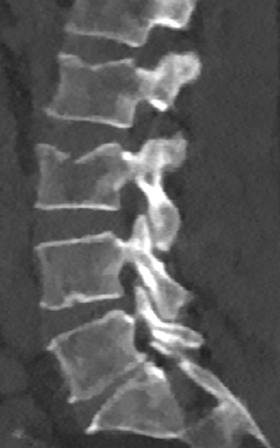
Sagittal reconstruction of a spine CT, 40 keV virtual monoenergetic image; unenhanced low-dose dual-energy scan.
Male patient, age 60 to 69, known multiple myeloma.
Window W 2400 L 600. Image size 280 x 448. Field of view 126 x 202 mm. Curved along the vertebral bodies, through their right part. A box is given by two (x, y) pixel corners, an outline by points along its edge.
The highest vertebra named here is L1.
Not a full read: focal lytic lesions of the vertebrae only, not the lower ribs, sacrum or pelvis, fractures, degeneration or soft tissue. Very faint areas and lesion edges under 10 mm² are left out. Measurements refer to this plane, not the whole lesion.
The image shows L1 to L5.
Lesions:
- Lytic lesion, partly visible, at (86, 0)-(107, 18).
- Lytic lesion, partly visible, at (125, 0)-(147, 19).
- Lytic lesion, 18 x 8 mm, at (99, 76)-(136, 94).
- Lytic lesion, 8 x 4 mm, at (83, 247)-(91, 263).